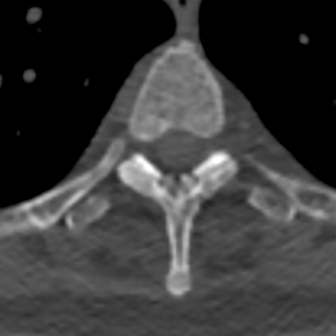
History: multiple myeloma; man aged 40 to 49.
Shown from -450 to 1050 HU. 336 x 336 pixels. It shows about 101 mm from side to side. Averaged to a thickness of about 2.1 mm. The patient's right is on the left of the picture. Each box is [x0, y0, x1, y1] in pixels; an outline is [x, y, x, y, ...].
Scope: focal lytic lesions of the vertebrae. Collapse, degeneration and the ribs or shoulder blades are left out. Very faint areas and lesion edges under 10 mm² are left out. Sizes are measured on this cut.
Spine CT, axial close-up, conventional reconstruction; low-dose, no contrast.
Thoracic spine.
The slice cuts parts of T3 and T4.
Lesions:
No focal lytic lesion is marked on this image.